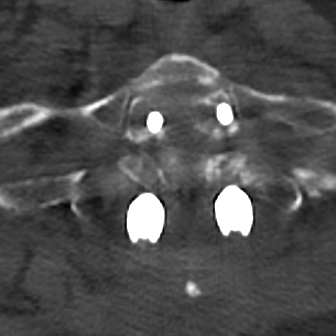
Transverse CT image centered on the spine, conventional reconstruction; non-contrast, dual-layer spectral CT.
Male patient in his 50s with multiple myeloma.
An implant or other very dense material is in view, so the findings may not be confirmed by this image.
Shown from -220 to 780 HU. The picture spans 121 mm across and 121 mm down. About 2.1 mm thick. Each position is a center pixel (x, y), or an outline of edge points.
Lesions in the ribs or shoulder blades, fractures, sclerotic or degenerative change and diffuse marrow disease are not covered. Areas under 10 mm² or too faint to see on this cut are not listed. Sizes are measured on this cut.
Cervical and thoracic spine.
Findings:
No lytic lesion was outlined on this cut.